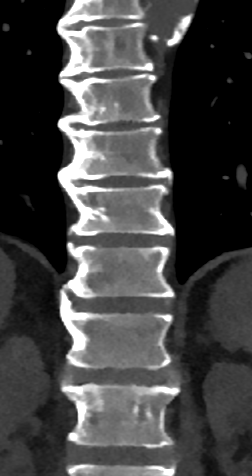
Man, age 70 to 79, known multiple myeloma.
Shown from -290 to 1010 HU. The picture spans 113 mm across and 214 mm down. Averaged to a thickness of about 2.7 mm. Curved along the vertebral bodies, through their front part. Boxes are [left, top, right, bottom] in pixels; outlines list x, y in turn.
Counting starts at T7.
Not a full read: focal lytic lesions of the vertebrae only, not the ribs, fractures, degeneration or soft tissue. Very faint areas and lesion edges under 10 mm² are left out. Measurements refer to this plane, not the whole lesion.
Coronal CT reformat of the spine, 40 keV virtual monoenergetic image; low-dose, no contrast.
The image shows T7 to L3.
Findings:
Focal osteolytic lesion, 7 x 5 mm, at [114, 37, 125, 50]. Focal osteolytic lesion, 5 x 4 mm, at [88, 418, 97, 426].
Summary: two focal osteolytic lesions. Largest: 7 x 5 mm.